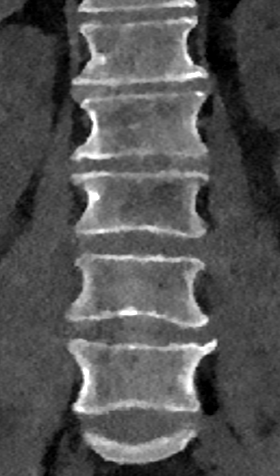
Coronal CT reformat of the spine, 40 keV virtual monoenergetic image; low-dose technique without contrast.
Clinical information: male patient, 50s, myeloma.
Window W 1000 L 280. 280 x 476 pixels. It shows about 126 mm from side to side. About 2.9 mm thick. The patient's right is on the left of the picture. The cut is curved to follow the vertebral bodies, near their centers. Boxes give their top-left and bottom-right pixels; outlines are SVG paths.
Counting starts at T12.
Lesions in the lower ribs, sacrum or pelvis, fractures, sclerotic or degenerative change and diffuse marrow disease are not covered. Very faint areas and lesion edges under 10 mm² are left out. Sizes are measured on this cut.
The image shows T12 to L5.
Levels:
T12: x1=78 y1=0 x2=195 y2=11
L1: x1=74 y1=18 x2=205 y2=84
L2: x1=74 y1=92 x2=205 y2=159
L3: x1=73 y1=172 x2=207 y2=236
L4: x1=68 y1=255 x2=208 y2=325
L5: x1=69 y1=340 x2=216 y2=412
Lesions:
No focal lytic lesion is marked on this image.